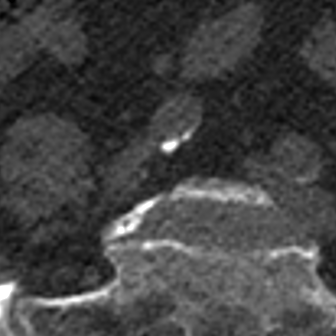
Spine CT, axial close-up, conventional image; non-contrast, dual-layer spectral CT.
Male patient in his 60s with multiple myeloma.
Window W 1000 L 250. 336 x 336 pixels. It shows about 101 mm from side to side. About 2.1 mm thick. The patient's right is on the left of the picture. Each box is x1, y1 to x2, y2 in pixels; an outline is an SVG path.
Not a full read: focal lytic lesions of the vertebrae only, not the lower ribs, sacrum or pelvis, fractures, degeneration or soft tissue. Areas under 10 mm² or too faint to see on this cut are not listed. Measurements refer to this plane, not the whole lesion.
Lumbar spine.
Vertebra: x1=109 y1=178 x2=269 y2=235.
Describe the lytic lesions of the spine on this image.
No lytic lesion is recorded on this cut.